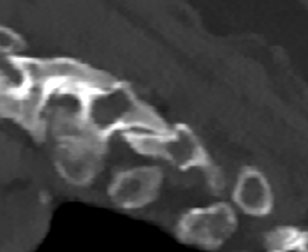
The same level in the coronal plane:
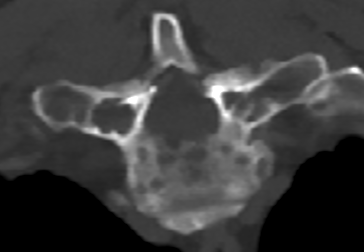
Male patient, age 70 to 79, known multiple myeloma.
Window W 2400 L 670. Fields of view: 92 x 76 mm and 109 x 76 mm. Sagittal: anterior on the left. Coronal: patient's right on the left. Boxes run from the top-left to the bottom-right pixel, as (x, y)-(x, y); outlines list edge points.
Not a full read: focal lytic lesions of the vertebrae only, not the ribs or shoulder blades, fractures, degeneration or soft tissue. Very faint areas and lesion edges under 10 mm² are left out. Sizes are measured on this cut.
Sagittal and coronal CT close-ups of one vertebra, virtual monoenergetic reconstruction at 40 keV; low-dose, no contrast.
The pictures show the cervical and thoracic spine.
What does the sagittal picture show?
1.2 x 0.8 cm osteolytic lesion, at (93, 92)-(129, 125).
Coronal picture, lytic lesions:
1.2 x 1.0 cm osteolytic lesion, at (95, 100)-(133, 133).
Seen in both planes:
The lesion at (93, 92)-(129, 125) (sagittal) is the one at (95, 100)-(133, 133) (coronal).